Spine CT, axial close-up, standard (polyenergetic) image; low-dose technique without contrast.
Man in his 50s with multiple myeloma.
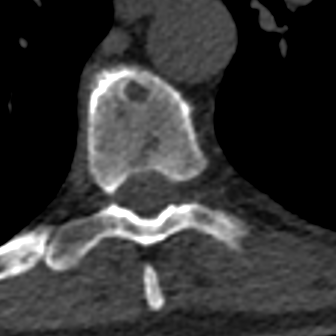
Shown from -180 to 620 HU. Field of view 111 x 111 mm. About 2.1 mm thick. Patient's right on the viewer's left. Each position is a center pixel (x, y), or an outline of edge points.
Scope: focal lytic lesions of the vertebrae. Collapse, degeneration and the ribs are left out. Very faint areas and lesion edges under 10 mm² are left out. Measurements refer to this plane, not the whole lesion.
Region: thoracic spine.
Levels in the slice: T6 and T7.
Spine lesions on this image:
8 x 6 mm focal lytic lesion, at center (136, 91). Focal lytic lesion, 13 x 6 mm, outline (148, 134) (158, 138) (158, 149) (149, 153) (145, 165) (131, 165) (130, 161) (138, 155) (138, 150) (146, 141) (145, 137).
Total: two focal lytic lesions. Largest: 13 x 6 mm.